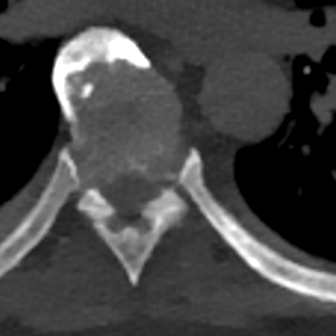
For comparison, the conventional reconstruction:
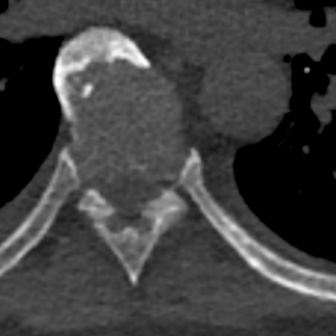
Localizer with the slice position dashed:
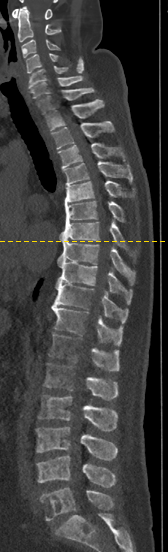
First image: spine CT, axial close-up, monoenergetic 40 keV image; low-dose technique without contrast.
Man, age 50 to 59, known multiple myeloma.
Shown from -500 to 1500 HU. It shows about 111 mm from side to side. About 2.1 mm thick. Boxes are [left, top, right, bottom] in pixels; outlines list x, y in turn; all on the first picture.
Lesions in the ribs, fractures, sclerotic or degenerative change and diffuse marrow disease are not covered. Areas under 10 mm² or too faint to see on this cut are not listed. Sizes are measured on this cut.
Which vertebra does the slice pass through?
The slice cuts parts of T7 and T8.
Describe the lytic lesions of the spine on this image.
No lytic lesion is recorded on this cut.